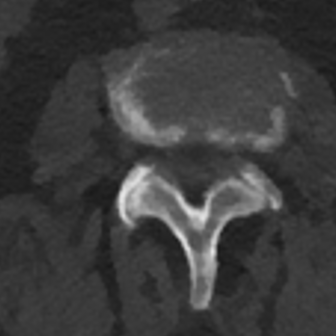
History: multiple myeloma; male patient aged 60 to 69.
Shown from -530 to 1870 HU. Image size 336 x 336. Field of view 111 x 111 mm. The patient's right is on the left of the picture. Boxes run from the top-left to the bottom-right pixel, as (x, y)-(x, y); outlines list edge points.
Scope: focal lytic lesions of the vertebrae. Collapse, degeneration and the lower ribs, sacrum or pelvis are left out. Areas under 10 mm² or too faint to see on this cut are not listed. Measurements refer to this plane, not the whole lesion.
Axial CT of the spine, zoomed in, 40 keV virtual monoenergetic image; low-dose, no contrast.
The slice lies in the lumbar spine.
The slice cuts parts of L3 and L4.
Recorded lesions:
No focal lytic lesion is marked on this image.